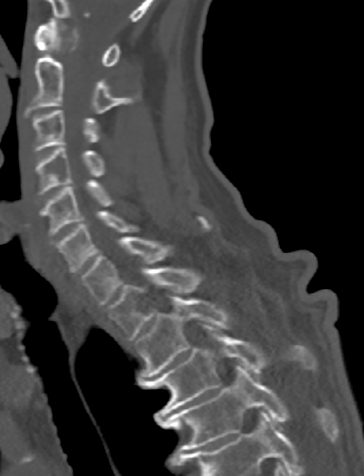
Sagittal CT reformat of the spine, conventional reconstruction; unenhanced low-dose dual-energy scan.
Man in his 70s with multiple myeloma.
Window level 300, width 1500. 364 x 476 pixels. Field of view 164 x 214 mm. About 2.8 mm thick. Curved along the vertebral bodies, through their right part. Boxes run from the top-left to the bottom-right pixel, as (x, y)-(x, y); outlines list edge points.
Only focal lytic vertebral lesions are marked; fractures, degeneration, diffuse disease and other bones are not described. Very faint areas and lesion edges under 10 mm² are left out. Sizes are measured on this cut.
Levels shown: C1 to T5.
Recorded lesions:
Osteolytic lesion, 1.0 x 0.9 cm, at (46, 157)-(66, 179).
In all, one osteolytic lesion on this image.